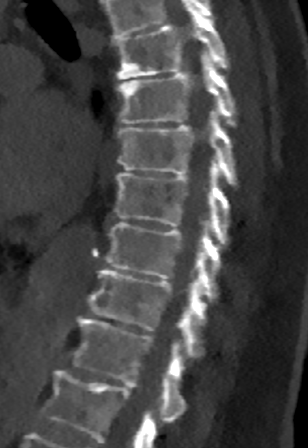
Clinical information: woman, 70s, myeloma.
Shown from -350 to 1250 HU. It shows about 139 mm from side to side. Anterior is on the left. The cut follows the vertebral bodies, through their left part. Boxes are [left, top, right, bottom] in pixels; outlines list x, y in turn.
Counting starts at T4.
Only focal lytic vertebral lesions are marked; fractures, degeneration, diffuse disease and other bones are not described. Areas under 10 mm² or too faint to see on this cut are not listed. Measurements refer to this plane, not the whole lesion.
Sagittal reconstruction of a spine CT, monoenergetic 40 keV image; low-dose technique without contrast.
The image shows T4 to L1.
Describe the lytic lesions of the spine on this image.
| Label | Size on this cut | Position |
|---|---|---|
| focal lytic lesion | 4 x 3 mm | [134, 7, 142, 14] |
| focal lytic lesion | 12 x 7 mm | [126, 45, 147, 64] |
| focal lytic lesion | 5 x 3 mm | [163, 152, 172, 159] |
| focal lytic lesion | 6 x 4 mm | [143, 184, 152, 196] |